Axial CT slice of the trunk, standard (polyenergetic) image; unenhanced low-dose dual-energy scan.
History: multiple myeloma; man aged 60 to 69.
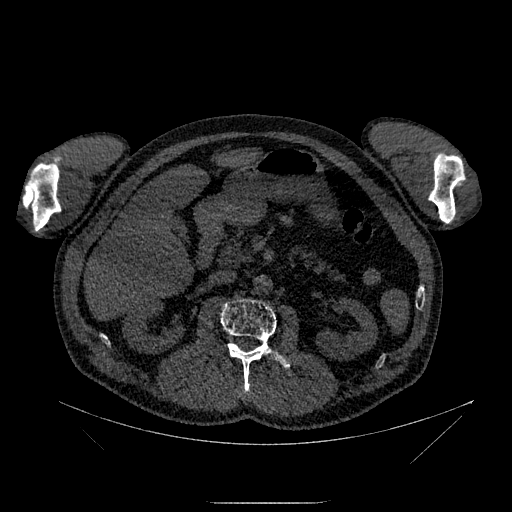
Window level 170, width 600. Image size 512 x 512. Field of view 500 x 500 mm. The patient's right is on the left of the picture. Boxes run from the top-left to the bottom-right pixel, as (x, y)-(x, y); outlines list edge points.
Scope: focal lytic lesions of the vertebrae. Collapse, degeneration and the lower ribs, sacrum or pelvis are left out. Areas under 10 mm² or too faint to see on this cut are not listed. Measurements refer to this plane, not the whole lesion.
The slice lies in the lumbar spine.
This is L2.
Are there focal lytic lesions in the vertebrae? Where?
Lytic lesion, 8 x 5 mm, seen as 2 separate areas, of which the first was measured, (227, 321)-(232, 327) and (231, 315)-(236, 320).
Lytic lesion, 21 x 12 mm, seen as 3 separate areas, of which the first was measured, (247, 303)-(266, 315), (262, 315)-(273, 330) and (243, 327)-(255, 334); mean about -10 HU.